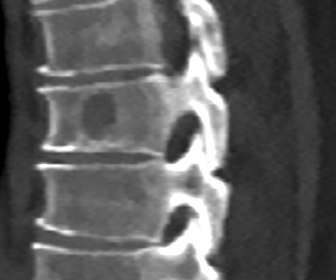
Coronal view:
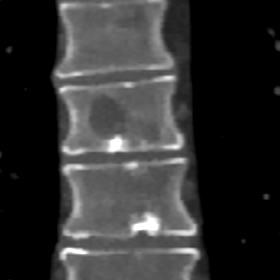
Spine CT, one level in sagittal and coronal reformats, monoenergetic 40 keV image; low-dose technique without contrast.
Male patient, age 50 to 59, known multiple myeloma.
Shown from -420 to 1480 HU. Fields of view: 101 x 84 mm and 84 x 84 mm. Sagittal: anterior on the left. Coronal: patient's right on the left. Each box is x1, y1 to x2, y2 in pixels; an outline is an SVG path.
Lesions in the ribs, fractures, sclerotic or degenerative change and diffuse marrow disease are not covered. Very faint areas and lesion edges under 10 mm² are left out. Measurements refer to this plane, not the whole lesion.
The pictures show the thoracic spine.
Centered on T8. Neighbors in view: T7, T9 and T10.
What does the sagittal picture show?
- Osteolytic lesion, 14 x 10 mm, at x1=82 y1=92 x2=115 y2=137.
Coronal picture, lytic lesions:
- Osteolytic lesion, 13 x 10 mm, at x1=89 y1=95 x2=124 y2=136.
- Osteolytic lesion, 5 x 3 mm, at x1=147 y1=126 x2=156 y2=141.
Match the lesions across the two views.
Sagittal x1=82 y1=92 x2=115 y2=137 matches coronal x1=89 y1=95 x2=124 y2=136; AP 10 mm, transverse 11 mm, craniocaudal 14 mm.